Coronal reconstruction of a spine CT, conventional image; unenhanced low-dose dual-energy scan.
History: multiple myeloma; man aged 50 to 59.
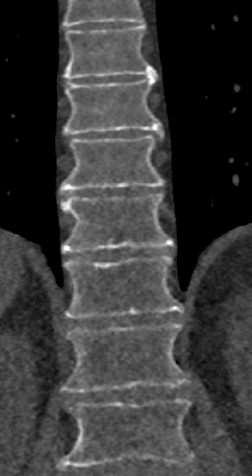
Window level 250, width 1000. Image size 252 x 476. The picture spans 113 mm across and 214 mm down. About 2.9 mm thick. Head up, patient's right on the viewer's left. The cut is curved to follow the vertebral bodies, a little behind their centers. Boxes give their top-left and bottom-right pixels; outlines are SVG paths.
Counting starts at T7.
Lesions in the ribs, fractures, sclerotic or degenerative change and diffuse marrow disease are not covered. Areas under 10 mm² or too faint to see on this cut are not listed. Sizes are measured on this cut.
Vertebrae in view: T7 to L2.
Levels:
T7: x1=63 y1=0 x2=142 y2=25; T8: x1=65 y1=26 x2=155 y2=78; T9: x1=63 y1=76 x2=160 y2=133; T10: x1=61 y1=136 x2=163 y2=190; T11: x1=61 y1=194 x2=173 y2=252; T12: x1=64 y1=256 x2=183 y2=318; L1: x1=61 y1=324 x2=188 y2=391; L2: x1=57 y1=399 x2=194 y2=467
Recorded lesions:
- 12 mm lytic lesion, at x1=71 y1=88 x2=94 y2=101.